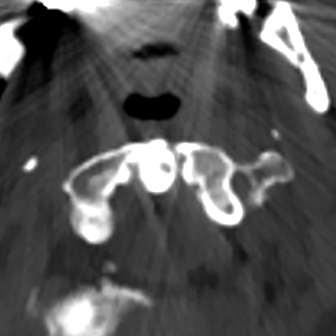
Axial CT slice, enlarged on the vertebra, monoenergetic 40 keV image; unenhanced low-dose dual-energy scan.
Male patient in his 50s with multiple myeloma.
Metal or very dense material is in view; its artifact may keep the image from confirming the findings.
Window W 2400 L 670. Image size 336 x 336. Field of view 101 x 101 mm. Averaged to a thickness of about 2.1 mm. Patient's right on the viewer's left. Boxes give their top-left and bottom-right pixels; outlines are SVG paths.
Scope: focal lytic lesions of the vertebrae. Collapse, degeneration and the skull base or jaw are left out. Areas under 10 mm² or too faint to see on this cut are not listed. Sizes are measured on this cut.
The slice cuts parts of C1 and C2.
Vertebra: x1=63 y1=138 x2=293 y2=243.
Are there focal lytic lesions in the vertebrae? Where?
No lytic lesion was outlined on this cut.